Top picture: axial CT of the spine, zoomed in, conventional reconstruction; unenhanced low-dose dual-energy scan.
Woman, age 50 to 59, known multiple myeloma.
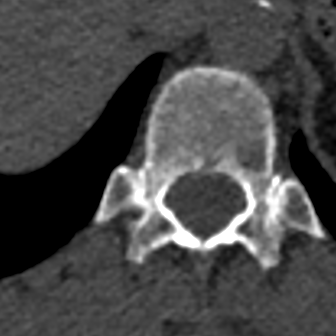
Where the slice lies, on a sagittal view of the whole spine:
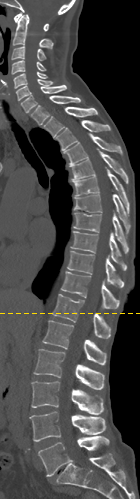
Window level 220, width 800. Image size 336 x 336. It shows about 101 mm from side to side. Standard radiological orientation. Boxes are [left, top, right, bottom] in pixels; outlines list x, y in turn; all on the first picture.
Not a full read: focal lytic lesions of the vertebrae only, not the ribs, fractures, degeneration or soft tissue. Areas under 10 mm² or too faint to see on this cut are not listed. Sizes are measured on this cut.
The slice passes through T12.
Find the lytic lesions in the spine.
[{"label": "osteolytic lesion", "size": "9 by 3 mm", "location": "[144, 221, 167, 239]"},
{"label": "osteolytic lesion", "size": "10 by 8 mm", "location": "[237, 140, 265, 171]", "density": "mean about 70 HU"}]